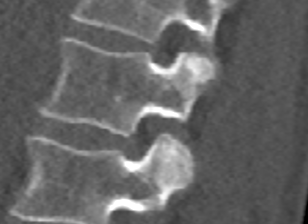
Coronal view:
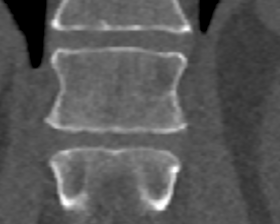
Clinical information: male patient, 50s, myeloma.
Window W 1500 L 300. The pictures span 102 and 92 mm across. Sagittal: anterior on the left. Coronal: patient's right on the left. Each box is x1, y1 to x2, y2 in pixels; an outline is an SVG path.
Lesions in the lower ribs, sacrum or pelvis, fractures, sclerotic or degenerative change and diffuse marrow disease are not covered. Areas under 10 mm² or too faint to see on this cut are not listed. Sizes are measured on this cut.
Two enlarged CT reformats of a vertebra, sagittal then coronal, conventional image; non-contrast, dual-layer spectral CT.
Region: thoracic and lumbar spine.
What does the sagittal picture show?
[{"label": "osteolytic lesion", "size": "5 mm", "location": "x1=106 y1=72 x2=117 y2=84"}]
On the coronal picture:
[{"label": "osteolytic lesion", "size": "7 mm", "location": "x1=152 y1=72 x2=172 y2=84"}]
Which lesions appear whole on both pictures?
Sagittal x1=106 y1=72 x2=117 y2=84 matches coronal x1=152 y1=72 x2=172 y2=84; AP 4 mm, transverse 7 mm, craniocaudal 4 mm.